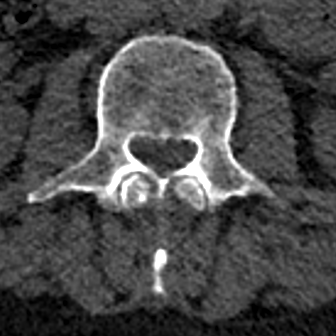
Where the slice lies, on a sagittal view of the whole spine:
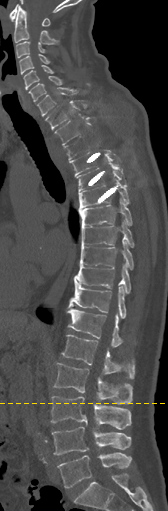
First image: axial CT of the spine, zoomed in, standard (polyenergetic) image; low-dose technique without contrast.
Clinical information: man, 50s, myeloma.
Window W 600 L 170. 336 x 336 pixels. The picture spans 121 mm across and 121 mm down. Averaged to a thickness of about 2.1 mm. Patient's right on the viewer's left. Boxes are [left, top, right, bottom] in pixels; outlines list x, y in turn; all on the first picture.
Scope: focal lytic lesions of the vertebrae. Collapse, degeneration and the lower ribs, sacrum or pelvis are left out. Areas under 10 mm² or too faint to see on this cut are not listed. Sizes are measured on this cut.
Levels in the slice: L2 and L3.
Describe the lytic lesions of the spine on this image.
- Osteolytic lesion, 10 x 5 mm, seen as 2 separate areas, of which the first was measured, [126, 64, 151, 79] and [127, 84, 143, 95].